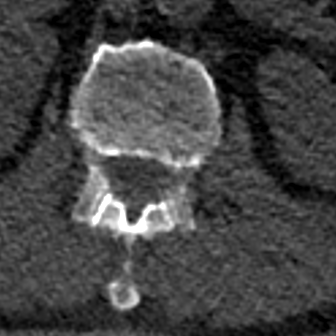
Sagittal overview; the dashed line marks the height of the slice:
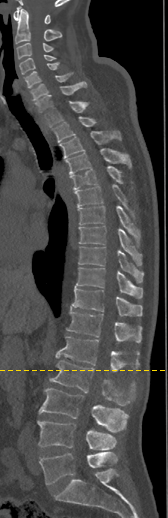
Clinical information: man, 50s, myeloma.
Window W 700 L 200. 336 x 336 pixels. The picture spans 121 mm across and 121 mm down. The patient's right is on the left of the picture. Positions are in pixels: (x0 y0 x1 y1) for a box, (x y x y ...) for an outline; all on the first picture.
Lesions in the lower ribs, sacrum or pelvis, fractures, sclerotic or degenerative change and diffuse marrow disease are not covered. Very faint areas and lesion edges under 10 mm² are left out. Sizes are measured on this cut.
Top picture: spine CT, axial close-up, conventional image; low-dose, no contrast.
The slice cuts parts of L1 and L2.
Vertebra: (69 39 220 228).
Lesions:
No focal lytic lesion is marked on this image.